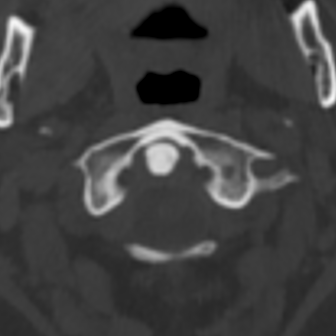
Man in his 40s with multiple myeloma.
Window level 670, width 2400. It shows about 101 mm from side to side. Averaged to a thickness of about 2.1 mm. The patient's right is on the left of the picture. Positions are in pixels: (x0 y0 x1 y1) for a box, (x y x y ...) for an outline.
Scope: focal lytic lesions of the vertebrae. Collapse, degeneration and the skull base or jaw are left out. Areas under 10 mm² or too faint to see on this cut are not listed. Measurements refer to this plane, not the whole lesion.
Axial CT slice, enlarged on the vertebra, conventional reconstruction; non-contrast, dual-layer spectral CT.
Levels in the slice: C1 and C2.
Lesions:
No lytic lesion is recorded on this cut.